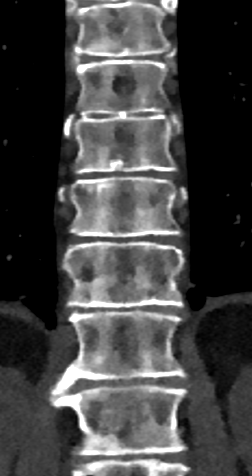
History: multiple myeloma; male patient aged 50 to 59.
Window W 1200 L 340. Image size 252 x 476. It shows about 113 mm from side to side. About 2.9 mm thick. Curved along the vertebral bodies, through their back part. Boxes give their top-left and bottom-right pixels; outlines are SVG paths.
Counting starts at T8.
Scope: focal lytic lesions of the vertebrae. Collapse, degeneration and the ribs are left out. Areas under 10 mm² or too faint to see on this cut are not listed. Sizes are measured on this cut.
Coronal reconstruction of a spine CT, monoenergetic 40 keV image; unenhanced low-dose dual-energy scan.
Levels shown: T8 to L3.
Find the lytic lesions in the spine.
Osteolytic lesion, 13 x 8 mm, at x1=106 y1=8 x2=125 y2=34. Osteolytic lesion, 11 x 8 mm, at x1=112 y1=76 x2=135 y2=92. 10 x 7 mm osteolytic lesion, at x1=115 y1=128 x2=133 y2=146. Osteolytic lesion, 6 x 4 mm, at x1=149 y1=195 x2=159 y2=205. Osteolytic lesion, 8 x 7 mm, at x1=80 y1=267 x2=95 y2=281. Osteolytic lesion, 8 x 4 mm, at x1=117 y1=264 x2=134 y2=273. Osteolytic lesion, 12 x 7 mm, at x1=84 y1=326 x2=98 y2=352. Osteolytic lesion, 6 x 4 mm, at x1=155 y1=331 x2=164 y2=343.
Summary: eight osteolytic lesions.